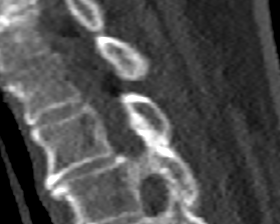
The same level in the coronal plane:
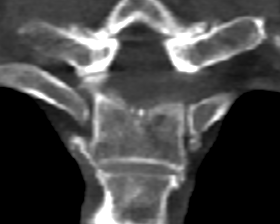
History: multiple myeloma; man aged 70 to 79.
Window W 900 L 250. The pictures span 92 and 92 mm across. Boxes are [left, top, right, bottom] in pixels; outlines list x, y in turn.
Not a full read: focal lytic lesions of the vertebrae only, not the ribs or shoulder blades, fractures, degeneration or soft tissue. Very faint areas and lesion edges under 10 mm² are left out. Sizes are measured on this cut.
Two enlarged CT reformats of a vertebra, sagittal then coronal, 80 keV virtual monoenergetic image; low-dose technique without contrast.
Region: cervical and thoracic spine.
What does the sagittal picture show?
10 mm lytic lesion, at [79, 114, 94, 143].
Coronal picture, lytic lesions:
10 mm lytic lesion, at [146, 115, 165, 144].
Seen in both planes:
Sagittal [79, 114, 94, 143] matches coronal [146, 115, 165, 144]; AP 5 mm, transverse 6 mm, craniocaudal 10 mm.